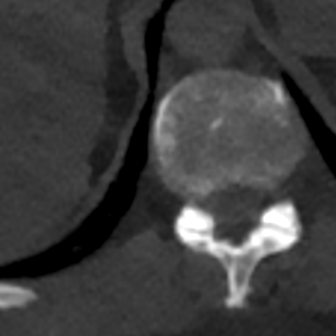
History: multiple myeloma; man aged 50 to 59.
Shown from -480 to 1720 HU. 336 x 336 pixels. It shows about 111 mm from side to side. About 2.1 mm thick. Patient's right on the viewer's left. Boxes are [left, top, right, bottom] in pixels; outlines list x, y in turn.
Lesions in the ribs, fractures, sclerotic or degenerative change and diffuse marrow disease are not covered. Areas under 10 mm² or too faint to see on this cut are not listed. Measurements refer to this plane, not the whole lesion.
Transverse CT image centered on the spine, 40 keV virtual monoenergetic image; low-dose, no contrast.
The slice lies in the thoracic spine.
Spine lesions on this image:
No lytic lesion was outlined on this cut.